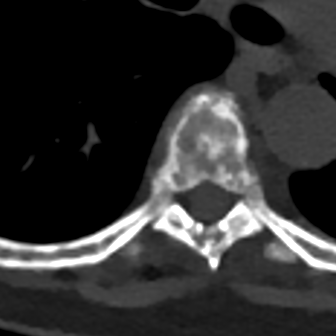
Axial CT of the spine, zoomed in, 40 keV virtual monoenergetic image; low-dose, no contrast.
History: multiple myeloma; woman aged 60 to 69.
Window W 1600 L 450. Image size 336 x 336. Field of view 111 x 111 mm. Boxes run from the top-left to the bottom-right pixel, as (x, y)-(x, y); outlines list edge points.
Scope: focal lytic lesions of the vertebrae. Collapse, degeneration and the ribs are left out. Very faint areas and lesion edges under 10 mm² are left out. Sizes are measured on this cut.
Region: thoracic spine.
Levels in the slice: T6 and T7.
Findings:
[{"label": "lytic lesion", "size": "6 by 5 mm", "location": "(178, 136)-(193, 152)"},
{"label": "lytic lesion", "size": "10 by 6 mm", "location": "outline (227, 148) (233, 151) (239, 163) (236, 177) (226, 168) (224, 161) (218, 160) (226, 154)"}]